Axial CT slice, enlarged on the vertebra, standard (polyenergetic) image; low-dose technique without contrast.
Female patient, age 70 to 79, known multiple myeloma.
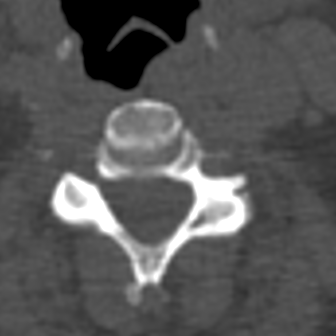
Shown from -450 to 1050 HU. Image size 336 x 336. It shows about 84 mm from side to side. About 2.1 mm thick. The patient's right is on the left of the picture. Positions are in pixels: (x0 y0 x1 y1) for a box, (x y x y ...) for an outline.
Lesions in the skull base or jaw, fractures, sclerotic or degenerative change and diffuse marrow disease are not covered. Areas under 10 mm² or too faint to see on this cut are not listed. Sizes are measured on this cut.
Region: cervical spine.
The slice cuts parts of C3 and C4.
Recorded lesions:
No lytic lesion is recorded on this cut.